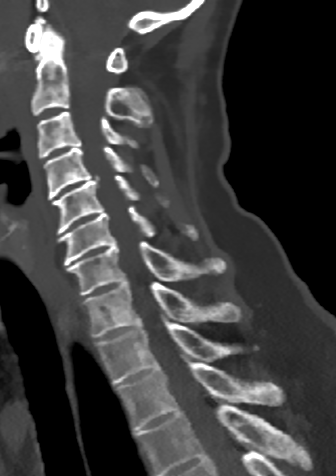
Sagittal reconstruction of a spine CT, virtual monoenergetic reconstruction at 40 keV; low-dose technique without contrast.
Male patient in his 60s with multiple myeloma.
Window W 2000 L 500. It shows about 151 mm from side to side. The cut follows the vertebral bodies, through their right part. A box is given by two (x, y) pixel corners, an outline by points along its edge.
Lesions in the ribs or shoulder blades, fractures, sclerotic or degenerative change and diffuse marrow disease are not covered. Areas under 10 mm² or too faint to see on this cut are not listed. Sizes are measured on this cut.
Vertebrae in view: C1 to T5.
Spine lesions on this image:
Osteolytic lesion, 4 x 3 mm, at (167, 297)-(175, 304).